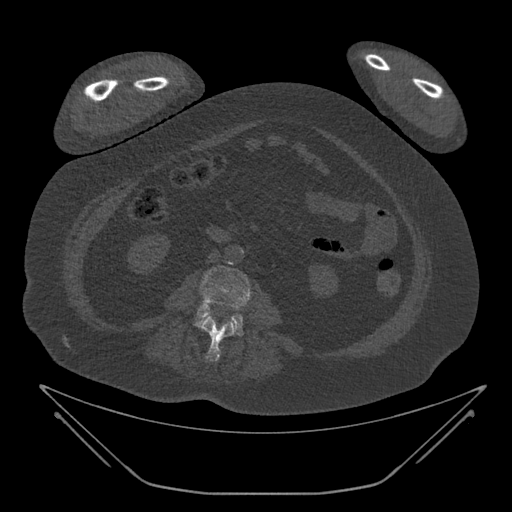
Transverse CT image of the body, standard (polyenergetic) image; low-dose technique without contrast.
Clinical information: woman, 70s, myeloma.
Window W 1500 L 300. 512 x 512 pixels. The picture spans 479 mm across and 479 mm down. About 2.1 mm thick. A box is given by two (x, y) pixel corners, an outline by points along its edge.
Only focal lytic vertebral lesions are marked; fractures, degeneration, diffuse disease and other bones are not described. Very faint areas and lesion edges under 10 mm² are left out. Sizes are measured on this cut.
Region: lumbar spine.
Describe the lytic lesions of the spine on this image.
No lytic lesion was outlined on this cut.